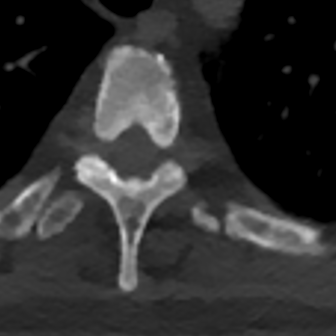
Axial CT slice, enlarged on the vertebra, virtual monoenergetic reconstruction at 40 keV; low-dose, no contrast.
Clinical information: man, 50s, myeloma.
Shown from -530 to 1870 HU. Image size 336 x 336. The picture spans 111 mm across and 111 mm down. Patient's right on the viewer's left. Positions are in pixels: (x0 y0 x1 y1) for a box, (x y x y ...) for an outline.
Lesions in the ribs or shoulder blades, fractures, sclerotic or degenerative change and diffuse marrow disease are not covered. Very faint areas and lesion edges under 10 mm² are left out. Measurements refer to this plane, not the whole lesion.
The slice lies in the thoracic spine.
Spine lesions on this image:
No focal lytic lesion is marked on this image.